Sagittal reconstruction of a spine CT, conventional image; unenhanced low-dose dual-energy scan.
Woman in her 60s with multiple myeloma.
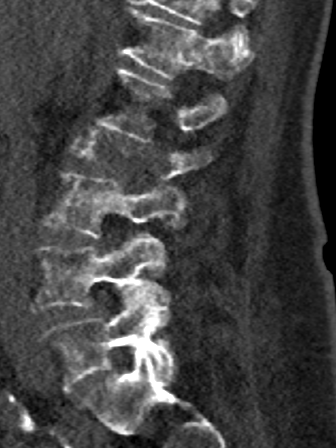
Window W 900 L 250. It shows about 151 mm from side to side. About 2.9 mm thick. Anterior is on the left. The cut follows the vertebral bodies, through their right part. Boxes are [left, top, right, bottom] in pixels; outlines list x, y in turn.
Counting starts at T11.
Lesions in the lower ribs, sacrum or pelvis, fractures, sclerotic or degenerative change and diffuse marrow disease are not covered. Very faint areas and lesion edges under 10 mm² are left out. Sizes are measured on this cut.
Vertebrae in view: T11 to L5.
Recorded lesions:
Lytic lesion, 7 x 4 mm, at [80, 180, 94, 188]. Lytic lesion, 10 x 5 mm, at [78, 347, 97, 358].
Total: two lytic lesions. The largest measures 10 x 5 mm.